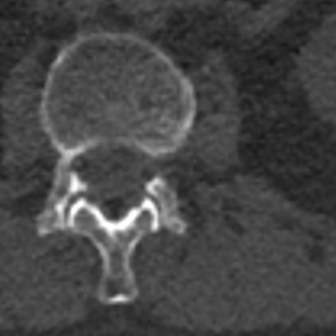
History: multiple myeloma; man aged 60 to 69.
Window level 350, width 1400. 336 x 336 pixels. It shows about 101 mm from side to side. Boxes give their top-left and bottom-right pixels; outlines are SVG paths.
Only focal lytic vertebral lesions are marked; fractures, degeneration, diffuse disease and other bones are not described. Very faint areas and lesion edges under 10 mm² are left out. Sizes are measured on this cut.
Axial CT slice, enlarged on the vertebra, conventional reconstruction; unenhanced low-dose dual-energy scan.
The slice lies in the lumbar spine.
The vertebra's cross-section is at x1=38 y1=33 x2=195 y2=234.
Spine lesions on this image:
Focal osteolytic lesion, 0.5 x 0.3 cm, at x1=106 y1=282 x2=121 y2=293.
In all, one focal osteolytic lesion on this image.